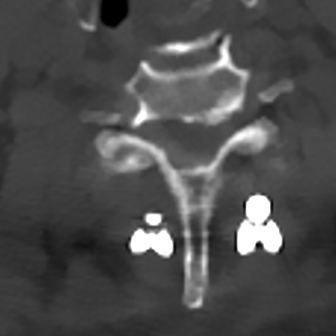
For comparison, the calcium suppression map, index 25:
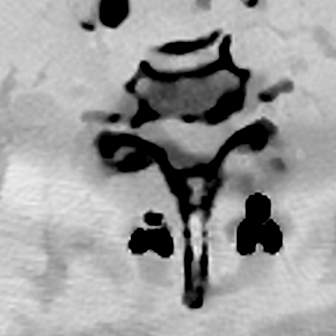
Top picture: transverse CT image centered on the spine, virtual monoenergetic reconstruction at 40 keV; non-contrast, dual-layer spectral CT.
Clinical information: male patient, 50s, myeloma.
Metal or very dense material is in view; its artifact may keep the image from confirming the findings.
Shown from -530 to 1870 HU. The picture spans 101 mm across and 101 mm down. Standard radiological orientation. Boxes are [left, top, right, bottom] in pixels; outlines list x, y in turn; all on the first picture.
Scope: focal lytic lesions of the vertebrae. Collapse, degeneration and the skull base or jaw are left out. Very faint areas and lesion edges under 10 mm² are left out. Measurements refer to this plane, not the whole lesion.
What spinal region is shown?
The slice lies in the cervical spine.
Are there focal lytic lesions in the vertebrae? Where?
No lytic lesion is recorded on this cut.